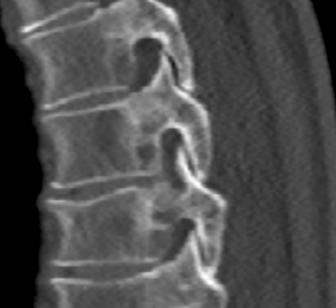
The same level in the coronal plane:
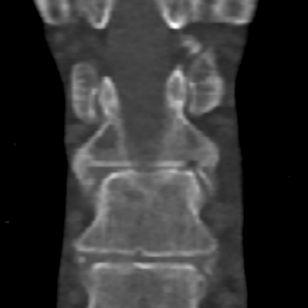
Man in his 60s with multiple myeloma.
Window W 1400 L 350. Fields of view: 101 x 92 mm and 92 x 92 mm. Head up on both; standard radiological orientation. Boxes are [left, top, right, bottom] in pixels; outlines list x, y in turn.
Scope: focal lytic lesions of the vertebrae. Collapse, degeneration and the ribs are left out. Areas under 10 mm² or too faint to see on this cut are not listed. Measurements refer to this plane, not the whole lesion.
Spine CT, one level in sagittal and coronal reformats, standard (polyenergetic) image; low-dose, no contrast.
The pictures show the thoracic spine.
The pictures are centered on T7. Also in view: T5, T6, T8 and T9.
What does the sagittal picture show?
- Osteolytic lesion, 5 x 3 mm, at [115, 56, 125, 71].
- Osteolytic lesion, 17 x 8 mm, at [93, 110, 118, 165].
- Osteolytic lesion, 5 x 4 mm, at [139, 142, 151, 159].
- Osteolytic lesion, 10 x 8 mm, at [99, 209, 132, 235].
- Osteolytic lesion, 6 x 5 mm, at [152, 230, 171, 245].
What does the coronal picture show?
Osteolytic lesion, 8 x 6 mm, at [95, 127, 117, 150].
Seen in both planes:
The lesion at [139, 142, 151, 159] (sagittal) is the one at [95, 127, 117, 150] (coronal): 4 mm front to back, 7 mm side to side, 7 mm tall.